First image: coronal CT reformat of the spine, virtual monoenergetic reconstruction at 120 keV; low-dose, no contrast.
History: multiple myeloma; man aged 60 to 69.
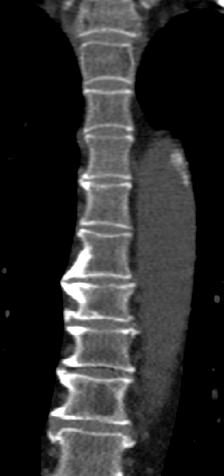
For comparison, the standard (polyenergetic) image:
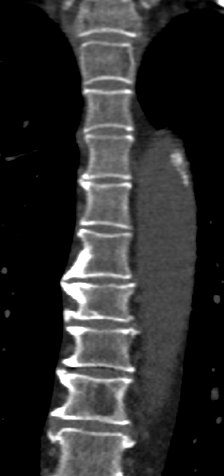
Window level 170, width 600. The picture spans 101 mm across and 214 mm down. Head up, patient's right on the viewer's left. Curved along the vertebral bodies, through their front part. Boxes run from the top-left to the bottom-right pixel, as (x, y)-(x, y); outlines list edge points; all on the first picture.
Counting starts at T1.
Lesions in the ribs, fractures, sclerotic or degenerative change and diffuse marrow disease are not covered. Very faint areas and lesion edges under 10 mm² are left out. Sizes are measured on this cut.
Levels shown: T1 to T10.
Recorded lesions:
- 11 by 5 mm focal osteolytic lesion, at (119, 50)-(129, 74).
- 16 by 14 mm focal osteolytic lesion, at (82, 384)-(115, 415).